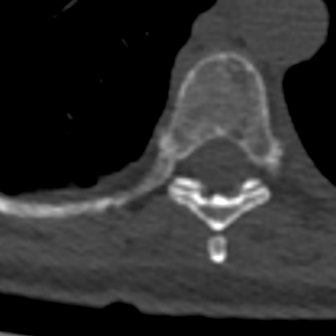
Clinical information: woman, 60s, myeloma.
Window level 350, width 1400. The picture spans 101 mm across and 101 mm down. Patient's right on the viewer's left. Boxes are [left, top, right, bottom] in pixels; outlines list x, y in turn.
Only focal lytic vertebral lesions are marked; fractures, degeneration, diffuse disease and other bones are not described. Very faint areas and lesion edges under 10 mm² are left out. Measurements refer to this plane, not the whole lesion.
Axial CT of the spine, zoomed in, standard (polyenergetic) image; non-contrast, dual-layer spectral CT.
The slice lies in the thoracic spine.
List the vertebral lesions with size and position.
- 8 x 5 mm lytic lesion, at [227, 68, 248, 89].
- 6 x 4 mm lytic lesion, at [254, 137, 268, 154].